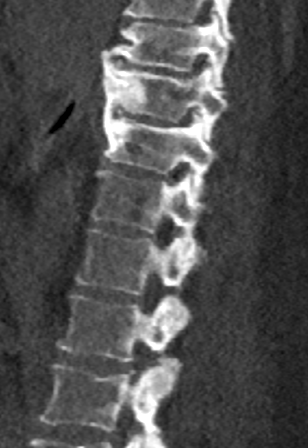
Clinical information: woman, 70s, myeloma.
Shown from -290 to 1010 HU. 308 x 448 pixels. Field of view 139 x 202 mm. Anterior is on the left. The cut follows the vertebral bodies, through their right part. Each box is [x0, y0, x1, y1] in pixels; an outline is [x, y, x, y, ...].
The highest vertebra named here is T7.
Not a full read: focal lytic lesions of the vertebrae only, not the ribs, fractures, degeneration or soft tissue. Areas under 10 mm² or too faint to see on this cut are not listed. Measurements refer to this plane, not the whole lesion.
Sagittal reconstruction of a spine CT, standard (polyenergetic) image; non-contrast, dual-layer spectral CT.
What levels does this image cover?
Levels shown: T7 to L3.
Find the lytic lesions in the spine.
Focal lytic lesion, 0.8 x 0.5 cm, at [141, 43, 152, 57].
Focal lytic lesion, 0.8 x 0.5 cm, at [166, 88, 182, 102].
Focal lytic lesion, 0.8 x 0.4 cm, at [126, 144, 141, 153].
Focal lytic lesion, 0.8 x 0.6 cm, at [131, 194, 148, 207].